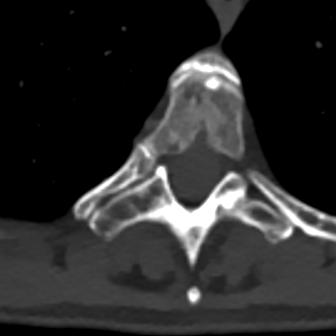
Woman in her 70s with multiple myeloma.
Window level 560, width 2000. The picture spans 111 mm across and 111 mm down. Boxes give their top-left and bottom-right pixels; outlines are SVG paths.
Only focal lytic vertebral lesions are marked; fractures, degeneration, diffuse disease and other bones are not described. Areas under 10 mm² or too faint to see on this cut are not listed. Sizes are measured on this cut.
Axial CT slice, enlarged on the vertebra, monoenergetic 40 keV image; low-dose technique without contrast.
The slice lies in the thoracic spine.
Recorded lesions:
[{"label": "osteolytic lesion", "size": "7 by 4 mm", "location": "x1=185 y1=89 x2=201 y2=103"}]